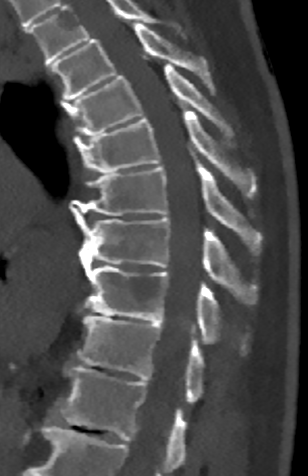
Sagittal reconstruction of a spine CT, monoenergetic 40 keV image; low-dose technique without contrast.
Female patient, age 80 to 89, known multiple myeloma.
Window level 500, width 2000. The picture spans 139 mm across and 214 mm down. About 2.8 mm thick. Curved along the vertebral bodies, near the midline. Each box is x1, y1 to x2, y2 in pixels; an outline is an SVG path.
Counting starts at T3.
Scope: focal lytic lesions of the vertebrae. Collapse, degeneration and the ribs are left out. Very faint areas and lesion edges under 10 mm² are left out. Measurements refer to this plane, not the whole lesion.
Vertebrae in view: T3 to L1.
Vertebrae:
T3: x1=9 y1=0 x2=59 y2=27; T4: x1=28 y1=0 x2=153 y2=63; T5: x1=52 y1=23 x2=213 y2=98; T6: x1=63 y1=65 x2=228 y2=135; T7: x1=73 y1=111 x2=255 y2=198; T8: x1=74 y1=166 x2=259 y2=246; T9: x1=75 y1=212 x2=255 y2=304; T10: x1=84 y1=265 x2=244 y2=348; T11: x1=77 y1=315 x2=203 y2=402; T12: x1=60 y1=368 x2=184 y2=470; L1: x1=25 y1=428 x2=160 y2=475
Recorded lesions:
| Label | Size on this cut | Position |
|---|---|---|
| osteolytic lesion | 10 x 7 mm | x1=59 y1=12 x2=76 y2=30 |
| osteolytic lesion | 15 x 12 mm | x1=129 y1=277 x2=159 y2=304 |